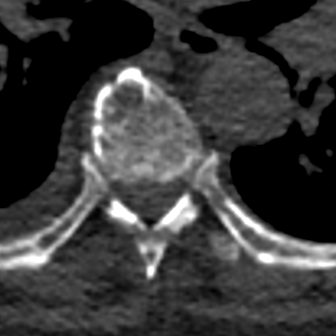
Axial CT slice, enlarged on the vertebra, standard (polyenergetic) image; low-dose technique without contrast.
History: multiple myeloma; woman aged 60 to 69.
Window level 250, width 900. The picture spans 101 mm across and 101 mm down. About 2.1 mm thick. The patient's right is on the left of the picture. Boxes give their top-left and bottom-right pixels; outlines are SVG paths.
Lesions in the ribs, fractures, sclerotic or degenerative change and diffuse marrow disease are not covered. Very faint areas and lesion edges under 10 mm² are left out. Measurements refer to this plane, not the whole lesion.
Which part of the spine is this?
Thoracic spine.
Vertebra: x1=91 y1=68 x2=201 y2=278.
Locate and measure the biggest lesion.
Focal osteolytic lesion, 12 x 8 mm, at x1=111 y1=87 x2=143 y2=122.